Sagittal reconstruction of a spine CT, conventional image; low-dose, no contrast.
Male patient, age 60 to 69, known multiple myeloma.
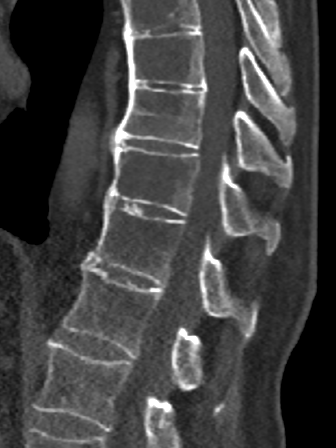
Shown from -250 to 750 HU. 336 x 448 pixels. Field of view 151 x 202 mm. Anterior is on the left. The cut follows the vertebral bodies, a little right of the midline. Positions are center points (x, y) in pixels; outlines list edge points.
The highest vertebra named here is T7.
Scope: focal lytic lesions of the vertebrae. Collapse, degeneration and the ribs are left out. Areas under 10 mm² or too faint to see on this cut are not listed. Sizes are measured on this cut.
Levels shown: T7 to L3.
Recorded lesions:
[{"label": "lytic lesion", "size": "partly shown", "location": "outline (133, 0) (175, 0) (173, 10) (179, 12) (180, 16) (175, 18) (172, 11) (167, 15) (167, 18) (175, 21) (177, 25) (161, 23) (149, 28) (142, 23) (136, 22) (133, 18)"},
{"label": "lytic lesion", "size": "28 x 20 mm", "location": "outline (170, 37) (191, 41) (187, 76) (183, 80) (146, 78) (135, 62) (135, 42)"},
{"label": "lytic lesion", "size": "14 x 10 mm", "location": "outline (158, 93) (182, 96) (180, 113) (171, 114) (168, 107) (157, 112) (155, 110) (155, 99)"},
{"label": "lytic lesion", "size": "33 x 22 mm", "location": "outline (129, 152) (180, 158) (186, 169) (173, 181) (175, 192) (171, 195) (170, 203) (128, 197) (118, 191) (120, 168) (131, 157)"},
{"label": "lytic lesion", "size": "34 x 23 mm", "location": "outline (114, 212) (123, 212) (142, 220) (175, 224) (177, 227) (167, 229) (164, 233) (166, 241) (155, 241) (143, 246) (147, 250) (147, 265) (127, 264) (114, 258) (105, 249) (105, 240) (111, 231) (111, 214)"},
{"label": "lytic lesion", "size": "37 x 26 mm", "location": "outline (90, 273) (99, 276) (106, 284) (123, 288) (125, 292) (151, 296) (152, 307) (147, 320) (138, 328) (133, 340) (128, 341) (126, 334) (117, 333) (109, 338) (96, 323) (82, 329) (75, 326) (77, 309) (87, 304) (85, 290) (90, 285)"}]